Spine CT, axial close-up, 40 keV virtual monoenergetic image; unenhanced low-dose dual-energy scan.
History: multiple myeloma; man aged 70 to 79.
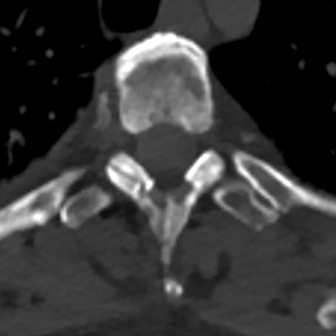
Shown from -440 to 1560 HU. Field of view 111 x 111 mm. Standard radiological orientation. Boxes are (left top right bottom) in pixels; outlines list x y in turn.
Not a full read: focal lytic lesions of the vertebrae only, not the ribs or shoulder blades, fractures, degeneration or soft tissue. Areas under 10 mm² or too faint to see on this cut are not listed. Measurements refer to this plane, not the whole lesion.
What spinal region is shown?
Thoracic spine.
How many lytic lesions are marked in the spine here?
One focal osteolytic lesion.
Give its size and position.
- 8 mm focal osteolytic lesion, at (185 77 202 97).